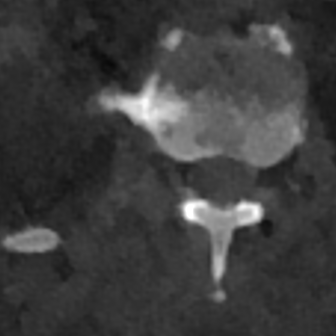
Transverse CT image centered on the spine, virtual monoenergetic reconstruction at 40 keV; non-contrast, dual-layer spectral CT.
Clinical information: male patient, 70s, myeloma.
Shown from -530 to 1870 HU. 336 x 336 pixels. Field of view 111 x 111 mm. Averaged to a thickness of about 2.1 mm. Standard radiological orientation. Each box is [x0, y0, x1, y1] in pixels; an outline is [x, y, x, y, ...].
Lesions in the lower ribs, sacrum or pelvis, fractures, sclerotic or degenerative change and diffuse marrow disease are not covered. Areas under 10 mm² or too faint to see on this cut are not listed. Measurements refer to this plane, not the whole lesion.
Region: lumbar spine.
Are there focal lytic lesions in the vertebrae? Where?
No focal lytic lesion is marked on this image.